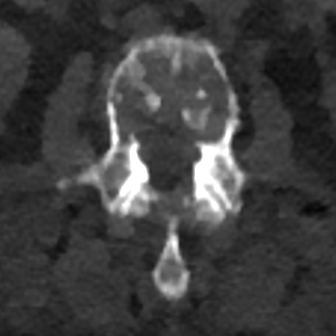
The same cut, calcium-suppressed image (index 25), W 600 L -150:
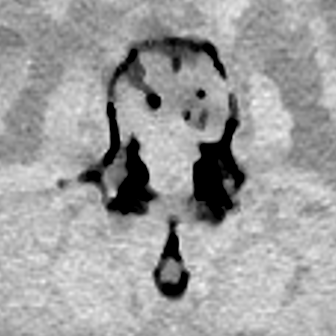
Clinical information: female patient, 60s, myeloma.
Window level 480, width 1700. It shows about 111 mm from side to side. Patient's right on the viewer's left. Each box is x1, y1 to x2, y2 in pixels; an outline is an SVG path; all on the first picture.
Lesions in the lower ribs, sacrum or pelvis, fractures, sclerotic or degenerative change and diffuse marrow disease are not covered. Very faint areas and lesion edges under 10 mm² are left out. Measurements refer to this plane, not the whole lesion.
Top picture: spine CT, axial close-up, monoenergetic 40 keV image; low-dose, no contrast.
Lumbar spine.
The vertebra's cross-section is at x1=61 y1=37 x2=245 y2=214.
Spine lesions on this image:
Osteolytic lesion, 4.0 x 3.0 cm, outline M145 52L167 58L174 76L185 65L192 69L204 55L212 61L228 87V114L217 140H142L131 132L122 141L116 120V105L122 100L116 90L120 77L142 92L149 111L154 113L161 105L160 97L143 80L146 72L140 56Z.
Total: one osteolytic lesion.